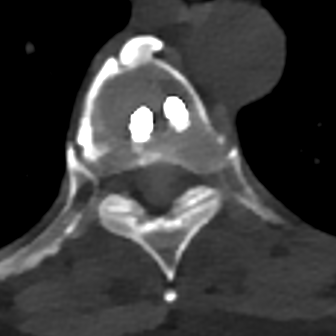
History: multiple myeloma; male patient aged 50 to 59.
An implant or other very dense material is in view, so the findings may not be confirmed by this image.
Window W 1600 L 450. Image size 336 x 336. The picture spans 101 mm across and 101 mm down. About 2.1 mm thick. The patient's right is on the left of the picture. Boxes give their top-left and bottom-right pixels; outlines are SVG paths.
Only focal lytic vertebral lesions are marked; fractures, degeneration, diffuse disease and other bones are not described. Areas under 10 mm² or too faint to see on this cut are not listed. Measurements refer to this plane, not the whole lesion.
Transverse CT image centered on the spine, virtual monoenergetic reconstruction at 40 keV; unenhanced low-dose dual-energy scan.
The slice lies in the thoracic spine.
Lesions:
No lytic lesion is recorded on this cut.